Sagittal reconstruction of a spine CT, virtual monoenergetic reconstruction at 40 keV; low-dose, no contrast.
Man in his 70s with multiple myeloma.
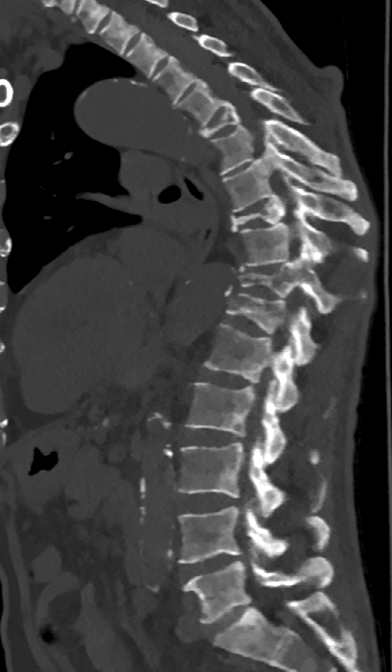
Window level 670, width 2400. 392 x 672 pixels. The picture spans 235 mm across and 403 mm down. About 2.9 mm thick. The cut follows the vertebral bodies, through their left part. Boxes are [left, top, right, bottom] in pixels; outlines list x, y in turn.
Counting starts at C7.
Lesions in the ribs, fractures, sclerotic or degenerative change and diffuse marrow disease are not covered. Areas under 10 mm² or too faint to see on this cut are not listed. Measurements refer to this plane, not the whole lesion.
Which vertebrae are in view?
The image shows C7 to L5.
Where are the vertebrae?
C7: [44, 0, 76, 13]
T1: [76, 0, 109, 33]
T2: [100, 0, 168, 54]
T3: [127, 12, 198, 77]
T4: [154, 35, 230, 103]
T5: [178, 62, 275, 125]
T6: [199, 88, 303, 136]
T7: [212, 120, 340, 176]
T8: [223, 142, 356, 212]
T9: [231, 186, 369, 235]
T10: [240, 210, 367, 269]
T11: [239, 249, 339, 312]
T12: [226, 294, 318, 365]
L1: [205, 323, 298, 412]
L2: [186, 382, 318, 464]
L3: [178, 441, 324, 515]
L4: [178, 506, 328, 562]
L5: [183, 557, 333, 623]
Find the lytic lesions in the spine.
- 5 by 3 mm focal lytic lesion, at [80, 11, 87, 16].
- 9 by 6 mm focal lytic lesion, at [163, 73, 173, 86].
- 6 by 5 mm focal lytic lesion, in 3 parts (size of the first), [283, 273, 290, 281], [274, 281, 280, 286] and [243, 279, 258, 281].
- 11 by 6 mm focal lytic lesion, at [231, 296, 248, 305].
- 12 by 6 mm focal lytic lesion, at [228, 349, 246, 358].